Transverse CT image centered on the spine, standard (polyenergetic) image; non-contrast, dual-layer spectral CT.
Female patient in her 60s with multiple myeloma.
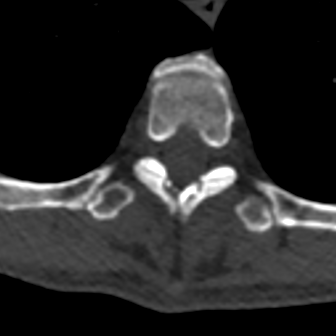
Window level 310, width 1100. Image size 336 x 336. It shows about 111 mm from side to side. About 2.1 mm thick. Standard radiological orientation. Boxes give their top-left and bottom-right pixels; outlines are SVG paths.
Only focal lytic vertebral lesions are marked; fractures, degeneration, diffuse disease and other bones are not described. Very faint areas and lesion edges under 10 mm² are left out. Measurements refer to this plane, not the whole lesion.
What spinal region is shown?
Region: thoracic spine.
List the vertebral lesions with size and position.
No lytic lesion is recorded on this cut.